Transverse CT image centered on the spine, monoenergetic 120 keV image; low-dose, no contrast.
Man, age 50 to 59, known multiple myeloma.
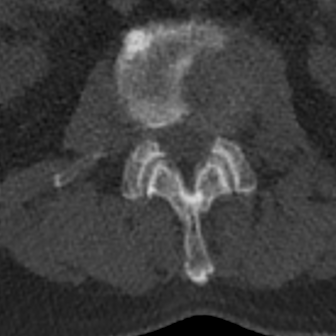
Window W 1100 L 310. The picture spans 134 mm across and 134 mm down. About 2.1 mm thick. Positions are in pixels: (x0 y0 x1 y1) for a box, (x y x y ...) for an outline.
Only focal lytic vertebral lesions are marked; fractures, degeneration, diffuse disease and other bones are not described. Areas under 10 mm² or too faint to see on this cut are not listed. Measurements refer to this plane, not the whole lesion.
Region: lumbar spine.
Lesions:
No lytic lesion was outlined on this cut.